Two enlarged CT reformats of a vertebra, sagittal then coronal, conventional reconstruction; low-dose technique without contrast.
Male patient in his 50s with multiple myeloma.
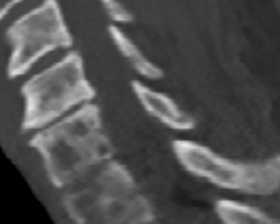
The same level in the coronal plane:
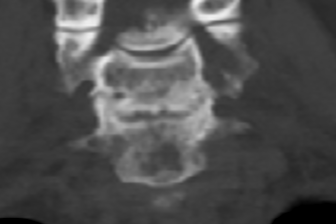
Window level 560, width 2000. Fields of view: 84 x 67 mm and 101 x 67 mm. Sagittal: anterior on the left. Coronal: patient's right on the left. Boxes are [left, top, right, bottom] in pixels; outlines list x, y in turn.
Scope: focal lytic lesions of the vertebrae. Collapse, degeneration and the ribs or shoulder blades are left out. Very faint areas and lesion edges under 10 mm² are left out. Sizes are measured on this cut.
The pictures show the cervical and thoracic spine.
Centered on C7. Neighbors in view: C5, C6, T1 and T2.
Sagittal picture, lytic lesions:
9 x 6 mm osteolytic lesion, seen as 2 separate areas, of which the first was measured, [53, 142, 80, 170] and [74, 123, 85, 134]. Partly visible osteolytic lesion, at [75, 195, 100, 223]. Osteolytic lesion, 5 x 3 mm, at [109, 205, 124, 215].
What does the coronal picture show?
12 x 9 mm osteolytic lesion, at [145, 142, 178, 173].